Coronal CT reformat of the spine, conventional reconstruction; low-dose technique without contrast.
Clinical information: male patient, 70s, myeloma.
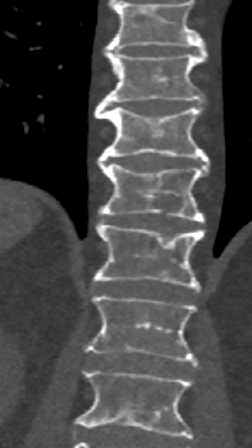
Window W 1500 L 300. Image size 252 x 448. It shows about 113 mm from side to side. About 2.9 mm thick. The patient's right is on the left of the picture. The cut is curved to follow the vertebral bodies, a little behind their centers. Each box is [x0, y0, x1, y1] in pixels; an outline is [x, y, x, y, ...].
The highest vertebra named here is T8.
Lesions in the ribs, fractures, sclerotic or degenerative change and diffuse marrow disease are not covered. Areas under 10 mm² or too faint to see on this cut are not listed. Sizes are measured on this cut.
The image shows T8 to L2.
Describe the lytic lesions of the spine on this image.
Lytic lesion, 14 mm, at [152, 195, 181, 212].
In all, one lytic lesion on this image.